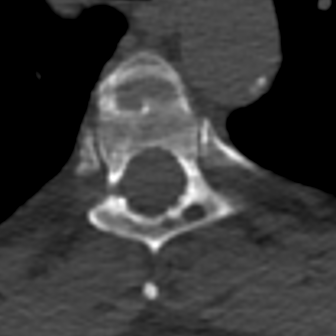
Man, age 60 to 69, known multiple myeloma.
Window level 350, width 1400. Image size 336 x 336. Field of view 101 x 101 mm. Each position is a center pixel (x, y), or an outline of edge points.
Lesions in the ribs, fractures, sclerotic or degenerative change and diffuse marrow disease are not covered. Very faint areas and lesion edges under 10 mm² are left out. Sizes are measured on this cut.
Transverse CT image centered on the spine, conventional image; unenhanced low-dose dual-energy scan.
Region: thoracic spine.
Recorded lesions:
[{"label": "lytic lesion", "size": "6 x 4 mm", "location": "center (194, 212)"}]